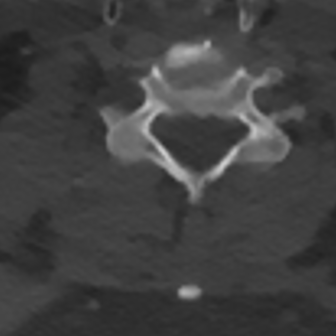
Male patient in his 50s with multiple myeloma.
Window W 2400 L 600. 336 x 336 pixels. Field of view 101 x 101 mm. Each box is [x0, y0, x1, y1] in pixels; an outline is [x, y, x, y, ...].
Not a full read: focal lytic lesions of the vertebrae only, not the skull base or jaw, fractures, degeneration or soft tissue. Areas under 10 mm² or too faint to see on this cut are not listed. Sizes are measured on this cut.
Transverse CT image centered on the spine, 40 keV virtual monoenergetic image; unenhanced low-dose dual-energy scan.
Cervical spine.
The vertebra's cross-section is at [100, 67, 304, 203].
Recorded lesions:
No lytic lesion is recorded on this cut.